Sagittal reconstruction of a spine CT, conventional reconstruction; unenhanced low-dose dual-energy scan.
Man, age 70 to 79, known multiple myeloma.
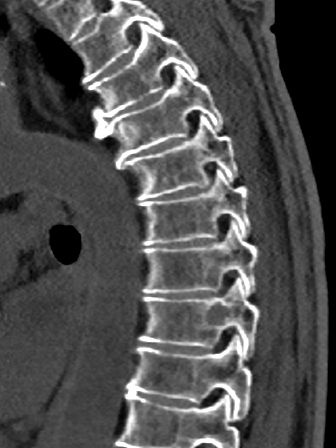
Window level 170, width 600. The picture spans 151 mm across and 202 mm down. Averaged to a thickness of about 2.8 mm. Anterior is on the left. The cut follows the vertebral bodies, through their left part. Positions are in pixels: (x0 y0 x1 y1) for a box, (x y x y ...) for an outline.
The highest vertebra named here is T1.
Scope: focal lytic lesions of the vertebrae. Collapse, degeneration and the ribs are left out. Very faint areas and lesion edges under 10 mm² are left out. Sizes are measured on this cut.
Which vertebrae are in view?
Levels shown: T1 to T10.
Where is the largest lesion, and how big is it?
8 mm lytic lesion, at (208 306 224 321).
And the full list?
8 mm lytic lesion, at (208 306 224 321).
4 mm lytic lesion, at (152 374 161 383).